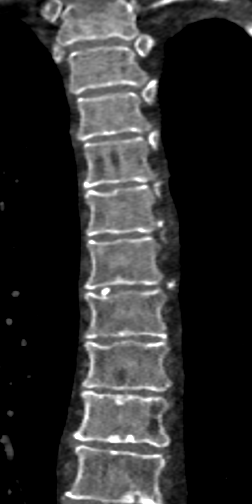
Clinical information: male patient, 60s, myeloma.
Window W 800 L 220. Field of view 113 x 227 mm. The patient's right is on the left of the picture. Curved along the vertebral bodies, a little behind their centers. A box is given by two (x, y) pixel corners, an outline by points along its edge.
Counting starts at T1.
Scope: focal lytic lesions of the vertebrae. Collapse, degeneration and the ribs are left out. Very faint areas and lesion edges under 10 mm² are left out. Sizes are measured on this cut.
Spine CT, coronal reformat, conventional reconstruction; non-contrast, dual-layer spectral CT.
The image shows T1 to T10.
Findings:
[{"label": "focal lytic lesion", "size": "9 x 5 mm", "location": "(93, 156)-(103, 175)"},
{"label": "focal lytic lesion", "size": "8 x 4 mm", "location": "(109, 151)-(118, 167)"},
{"label": "focal lytic lesion", "size": "7 x 5 mm", "location": "(114, 369)-(124, 383)"},
{"label": "focal lytic lesion", "size": "8 x 6 mm", "location": "seen as 2 separate areas, of which the first was measured, (145, 416)-(157, 434) and (150, 403)-(161, 414)"},
{"label": "focal lytic lesion", "size": "9 x 6 mm", "location": "(140, 463)-(155, 480)"}]